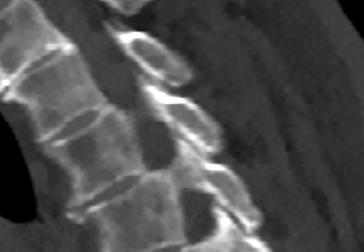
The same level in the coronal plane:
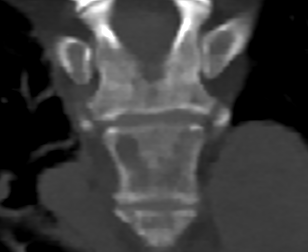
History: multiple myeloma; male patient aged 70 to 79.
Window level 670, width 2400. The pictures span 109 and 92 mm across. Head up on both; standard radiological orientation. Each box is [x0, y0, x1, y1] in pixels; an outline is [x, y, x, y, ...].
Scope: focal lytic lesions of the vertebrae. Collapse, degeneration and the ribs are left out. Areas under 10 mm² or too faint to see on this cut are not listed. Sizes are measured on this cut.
Spine CT, one level in sagittal and coronal reformats, monoenergetic 40 keV image; low-dose technique without contrast.
Thoracic spine.
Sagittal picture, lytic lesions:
Focal osteolytic lesion, partly visible, at [0, 20, 7, 40].
Focal osteolytic lesion, 10 x 8 mm, at [68, 136, 95, 167].
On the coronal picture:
Focal osteolytic lesion, 12 x 7 mm, at [115, 135, 144, 168].
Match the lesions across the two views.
Sagittal [68, 136, 95, 167] matches coronal [115, 135, 144, 168]; AP 8 mm, transverse 9 mm, craniocaudal 10 mm.